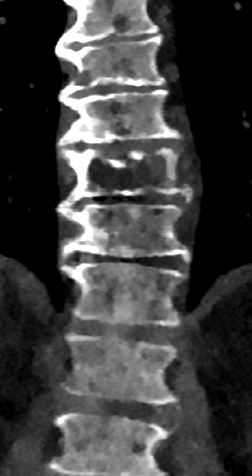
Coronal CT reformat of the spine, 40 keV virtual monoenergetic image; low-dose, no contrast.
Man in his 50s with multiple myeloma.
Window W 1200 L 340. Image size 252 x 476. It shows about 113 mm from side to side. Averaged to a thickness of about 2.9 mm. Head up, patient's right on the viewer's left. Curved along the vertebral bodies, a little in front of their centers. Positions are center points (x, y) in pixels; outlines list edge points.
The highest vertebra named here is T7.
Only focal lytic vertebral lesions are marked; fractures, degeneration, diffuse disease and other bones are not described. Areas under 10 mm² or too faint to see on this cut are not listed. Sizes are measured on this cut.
Vertebrae in view: T7 to L2.
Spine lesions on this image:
[{"label": "osteolytic lesion", "size": "0.9 x 0.8 cm", "location": "in 2 parts (size of the first), center (121, 23) and center (108, 4)"},
{"label": "osteolytic lesion", "size": "0.8 x 0.6 cm", "location": "center (83, 77)"},
{"label": "osteolytic lesion", "size": "0.9 x 0.5 cm", "location": "center (118, 107)"},
{"label": "osteolytic lesion", "size": "0.7 x 0.4 cm", "location": "center (123, 131)"},
{"label": "osteolytic lesion", "size": "3.6 x 1.6 cm", "location": "outline (149, 154) (162, 156) (165, 160) (165, 179) (159, 185) (106, 191) (98, 184) (91, 183) (88, 177) (88, 166) (95, 158) (113, 168) (122, 169) (127, 165) (119, 156) (125, 155) (140, 161)"},
{"label": "osteolytic lesion", "size": "0.5 x 0.3 cm", "location": "center (108, 215)"},
{"label": "osteolytic lesion", "size": "0.8 x 0.3 cm", "location": "center (109, 295)"},
{"label": "osteolytic lesion", "size": "0.7 x 0.3 cm", "location": "center (160, 282)"},
{"label": "osteolytic lesion", "size": "0.5 x 0.3 cm", "location": "center (61, 450)"},
{"label": "osteolytic lesion", "size": "0.7 x 0.5 cm", "location": "center (139, 447)"}]